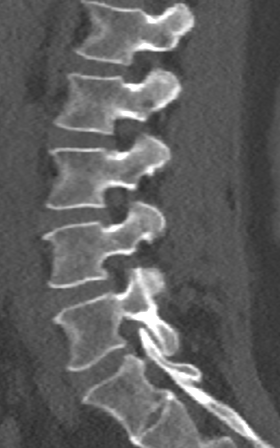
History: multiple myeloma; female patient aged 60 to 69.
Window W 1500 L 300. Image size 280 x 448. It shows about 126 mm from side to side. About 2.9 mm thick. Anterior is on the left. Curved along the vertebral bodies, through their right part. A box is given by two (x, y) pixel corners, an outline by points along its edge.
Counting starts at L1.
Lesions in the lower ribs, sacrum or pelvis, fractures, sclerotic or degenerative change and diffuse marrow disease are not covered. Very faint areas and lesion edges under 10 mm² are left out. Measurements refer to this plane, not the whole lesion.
Spine CT, sagittal reformat, conventional reconstruction; non-contrast, dual-layer spectral CT.
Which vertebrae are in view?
The image shows L1 to L5.
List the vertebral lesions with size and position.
No lytic lesion was outlined on this cut.